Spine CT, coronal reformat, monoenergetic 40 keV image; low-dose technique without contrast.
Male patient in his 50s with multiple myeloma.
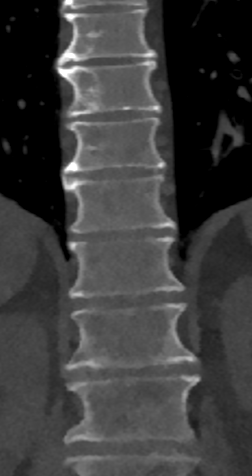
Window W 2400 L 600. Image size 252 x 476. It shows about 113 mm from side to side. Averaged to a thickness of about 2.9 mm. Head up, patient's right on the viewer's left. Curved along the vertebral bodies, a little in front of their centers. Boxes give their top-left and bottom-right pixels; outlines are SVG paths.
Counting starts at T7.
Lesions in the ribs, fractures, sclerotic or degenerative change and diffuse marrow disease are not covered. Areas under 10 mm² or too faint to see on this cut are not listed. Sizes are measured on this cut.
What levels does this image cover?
Vertebrae in view: T7 to L3.
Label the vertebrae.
T7: x1=63 y1=0 x2=144 y2=8
T8: x1=58 y1=10 x2=155 y2=63
T9: x1=58 y1=61 x2=159 y2=115
T10: x1=64 y1=118 x2=164 y2=172
T11: x1=64 y1=175 x2=174 y2=231
T12: x1=69 y1=238 x2=183 y2=296
L1: x1=65 y1=303 x2=195 y2=368
L2: x1=64 y1=376 x2=198 y2=443
L3: x1=67 y1=455 x2=196 y2=475
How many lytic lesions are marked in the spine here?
No lytic lesion was outlined on this cut.